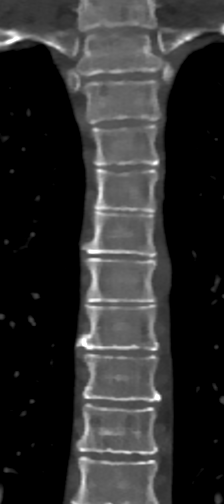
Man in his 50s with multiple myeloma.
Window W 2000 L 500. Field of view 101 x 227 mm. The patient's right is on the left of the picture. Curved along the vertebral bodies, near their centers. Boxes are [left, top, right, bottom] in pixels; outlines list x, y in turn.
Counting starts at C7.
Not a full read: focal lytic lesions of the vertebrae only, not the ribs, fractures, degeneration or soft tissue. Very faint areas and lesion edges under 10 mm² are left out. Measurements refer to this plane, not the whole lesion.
Spine CT, coronal reformat, virtual monoenergetic reconstruction at 40 keV; low-dose, no contrast.
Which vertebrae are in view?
Levels shown: C7 to T10.
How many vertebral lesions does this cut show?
Five osteolytic lesions.
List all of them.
Osteolytic lesion, 0.8 x 0.3 cm, at [141, 181, 148, 198].
Osteolytic lesion, 0.9 x 0.4 cm, at [139, 323, 148, 341].
Osteolytic lesion, 0.7 x 0.4 cm, at [139, 365, 148, 379].
Osteolytic lesion, 0.5 x 0.3 cm, at [89, 417, 99, 423].
Osteolytic lesion, 0.9 x 0.4 cm, seen as 2 separate areas, of which the first was measured, [141, 413, 149, 432] and [123, 415, 136, 426].